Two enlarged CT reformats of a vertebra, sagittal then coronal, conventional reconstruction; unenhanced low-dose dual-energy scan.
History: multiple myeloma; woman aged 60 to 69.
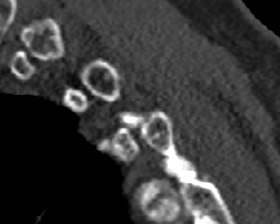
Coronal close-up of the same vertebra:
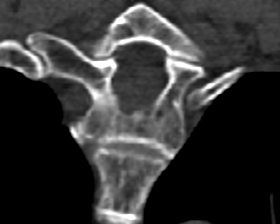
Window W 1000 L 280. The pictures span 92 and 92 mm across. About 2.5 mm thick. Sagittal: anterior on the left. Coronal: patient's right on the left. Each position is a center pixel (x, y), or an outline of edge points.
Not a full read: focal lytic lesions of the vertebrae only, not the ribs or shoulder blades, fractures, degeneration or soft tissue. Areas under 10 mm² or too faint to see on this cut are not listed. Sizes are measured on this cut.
The pictures show the cervical and thoracic spine.
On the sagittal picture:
- 8 mm focal lytic lesion, at center (101, 81).
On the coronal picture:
12 mm focal lytic lesion, outline (57, 51) (65, 51) (76, 57) (87, 67) (87, 71) (67, 68) (59, 60).
11 mm focal lytic lesion, at center (167, 103).
9 mm focal lytic lesion, at center (132, 189).
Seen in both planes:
The lesion at center (101, 81) (sagittal) is the one at center (71, 61) (coronal).